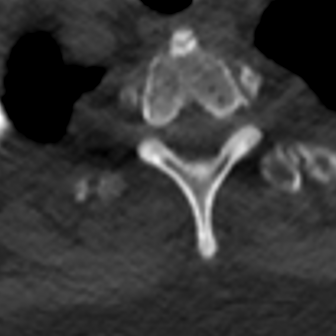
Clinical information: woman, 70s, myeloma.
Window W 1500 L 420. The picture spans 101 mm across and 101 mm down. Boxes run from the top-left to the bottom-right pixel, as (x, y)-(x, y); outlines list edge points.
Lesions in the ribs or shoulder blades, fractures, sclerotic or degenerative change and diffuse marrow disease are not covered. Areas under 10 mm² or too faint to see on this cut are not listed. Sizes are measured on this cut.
Spine CT, axial close-up, conventional reconstruction; unenhanced low-dose dual-energy scan.
Region: thoracic spine.
The vertebra's cross-section is at (140, 31)-(256, 257).
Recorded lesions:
No lytic lesion was outlined on this cut.